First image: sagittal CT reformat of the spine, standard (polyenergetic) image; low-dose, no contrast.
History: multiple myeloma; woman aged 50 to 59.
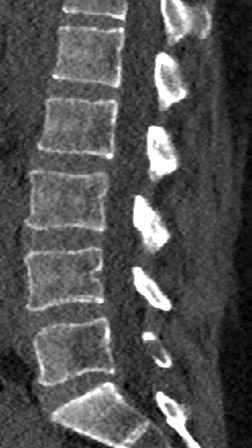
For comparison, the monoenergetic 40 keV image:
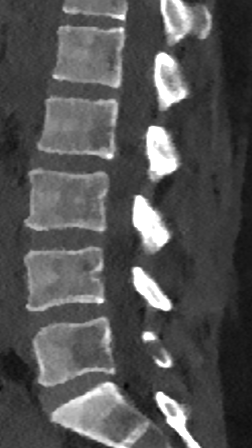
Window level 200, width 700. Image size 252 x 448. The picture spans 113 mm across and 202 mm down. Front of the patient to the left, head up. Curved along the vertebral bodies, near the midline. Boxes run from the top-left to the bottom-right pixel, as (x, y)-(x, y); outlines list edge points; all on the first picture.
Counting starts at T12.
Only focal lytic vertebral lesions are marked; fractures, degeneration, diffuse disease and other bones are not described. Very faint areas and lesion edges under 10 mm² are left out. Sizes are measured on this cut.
Levels shown: T12 to L5.
Recorded lesions:
- Focal lytic lesion, 1.2 x 0.9 cm, at (89, 122)-(109, 148).
- Focal lytic lesion, 2.0 x 1.1 cm, at (71, 342)-(111, 367).